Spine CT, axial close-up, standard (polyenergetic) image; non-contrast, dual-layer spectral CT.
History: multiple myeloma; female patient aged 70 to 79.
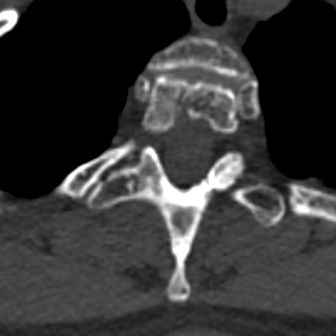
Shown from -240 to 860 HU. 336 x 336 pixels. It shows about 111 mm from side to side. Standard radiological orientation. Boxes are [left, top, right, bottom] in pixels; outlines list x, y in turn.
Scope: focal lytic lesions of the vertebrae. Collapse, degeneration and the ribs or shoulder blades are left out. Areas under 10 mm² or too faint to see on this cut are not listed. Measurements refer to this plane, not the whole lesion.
Thoracic spine.
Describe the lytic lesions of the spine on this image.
Lytic lesion, 17 by 8 mm, outline [210, 94, 213, 94, 211, 107, 226, 112, 219, 119, 212, 117, 207, 110, 195, 110, 191, 106, 182, 114, 177, 104, 180, 97, 183, 101, 193, 101].
Total: one lytic lesion.